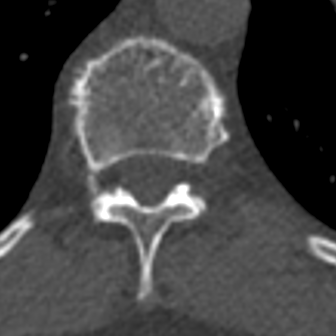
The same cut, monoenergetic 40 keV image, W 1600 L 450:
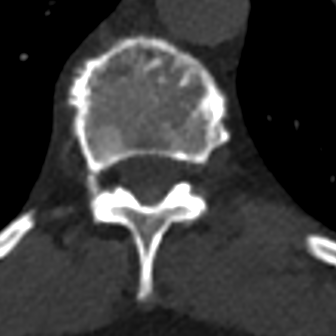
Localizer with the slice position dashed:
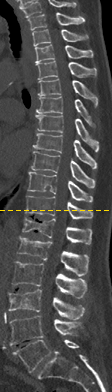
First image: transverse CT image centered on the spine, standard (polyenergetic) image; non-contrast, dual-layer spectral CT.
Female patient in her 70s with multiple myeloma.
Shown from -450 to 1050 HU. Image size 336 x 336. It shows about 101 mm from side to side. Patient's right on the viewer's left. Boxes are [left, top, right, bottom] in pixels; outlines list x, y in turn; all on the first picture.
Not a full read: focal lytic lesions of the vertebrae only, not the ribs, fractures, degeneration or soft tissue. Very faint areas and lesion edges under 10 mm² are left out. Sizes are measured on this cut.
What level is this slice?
Level: T11.
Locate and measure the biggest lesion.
No lytic lesion is recorded on this cut.